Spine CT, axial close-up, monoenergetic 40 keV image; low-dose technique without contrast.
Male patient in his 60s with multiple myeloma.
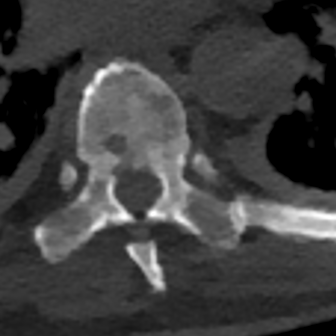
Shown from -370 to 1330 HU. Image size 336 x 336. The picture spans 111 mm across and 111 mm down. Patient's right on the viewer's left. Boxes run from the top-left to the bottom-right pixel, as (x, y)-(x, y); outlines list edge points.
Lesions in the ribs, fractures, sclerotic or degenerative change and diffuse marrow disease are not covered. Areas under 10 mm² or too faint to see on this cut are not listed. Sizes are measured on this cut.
Region: thoracic spine.
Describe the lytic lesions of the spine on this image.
Focal osteolytic lesion, 0.8 x 0.6 cm, at (102, 134)-(126, 153). Focal osteolytic lesion, 1.1 x 0.7 cm, at (140, 92)-(173, 114).
Summary: two focal osteolytic lesions. Largest: 1.1 x 0.7 cm.